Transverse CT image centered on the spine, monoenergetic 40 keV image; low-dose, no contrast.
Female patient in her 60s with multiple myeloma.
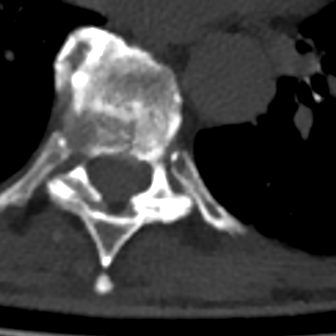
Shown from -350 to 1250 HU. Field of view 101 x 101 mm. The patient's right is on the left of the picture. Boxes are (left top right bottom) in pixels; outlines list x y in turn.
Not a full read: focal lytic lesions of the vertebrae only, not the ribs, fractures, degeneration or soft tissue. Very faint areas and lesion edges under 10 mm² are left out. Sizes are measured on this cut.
Region: thoracic spine.
Vertebra: (55 28 187 206).
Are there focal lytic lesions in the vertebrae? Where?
No lytic lesion is recorded on this cut.